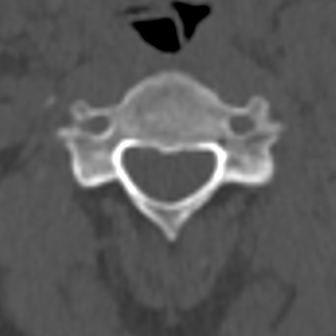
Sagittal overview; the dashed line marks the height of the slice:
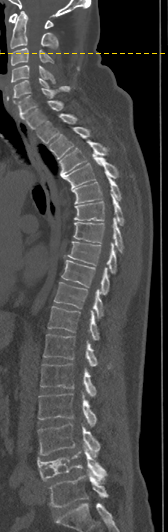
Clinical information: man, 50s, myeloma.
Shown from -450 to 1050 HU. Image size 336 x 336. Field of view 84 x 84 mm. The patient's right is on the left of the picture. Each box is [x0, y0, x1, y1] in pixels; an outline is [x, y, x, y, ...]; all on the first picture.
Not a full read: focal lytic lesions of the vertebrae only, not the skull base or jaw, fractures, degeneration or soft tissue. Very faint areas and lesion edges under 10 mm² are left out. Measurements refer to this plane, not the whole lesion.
Top picture: axial CT slice, enlarged on the vertebra, standard (polyenergetic) image; unenhanced low-dose dual-energy scan.
Level: C3.
C3 lies at [58, 73, 283, 240].
Spine lesions on this image:
No lytic lesion is recorded on this cut.